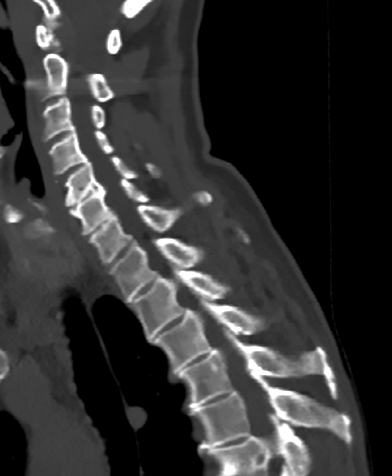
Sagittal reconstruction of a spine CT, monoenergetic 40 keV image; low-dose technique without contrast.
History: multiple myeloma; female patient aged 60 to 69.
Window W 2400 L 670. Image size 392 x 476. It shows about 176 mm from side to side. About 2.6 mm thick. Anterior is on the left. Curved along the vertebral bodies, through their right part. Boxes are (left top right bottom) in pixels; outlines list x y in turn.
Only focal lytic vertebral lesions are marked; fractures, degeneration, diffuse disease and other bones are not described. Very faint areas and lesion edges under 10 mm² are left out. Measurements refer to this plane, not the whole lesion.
The image shows C1 to T6.
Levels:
C1: (36 25 121 54)
C2: (38 53 113 101)
C3: (42 97 105 137)
C4: (48 130 112 172)
C5: (66 156 159 205)
C6: (69 180 146 234)
C7: (90 191 210 263)
T1: (110 238 203 300)
T2: (132 271 229 339)
T3: (155 304 259 371)
T4: (178 337 335 407)
T5: (192 371 348 447)
T6: (210 422 309 475)
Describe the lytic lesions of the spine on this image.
No lytic lesion was outlined on this cut.